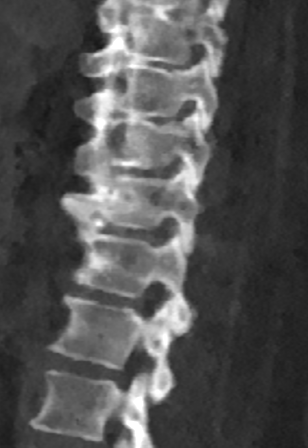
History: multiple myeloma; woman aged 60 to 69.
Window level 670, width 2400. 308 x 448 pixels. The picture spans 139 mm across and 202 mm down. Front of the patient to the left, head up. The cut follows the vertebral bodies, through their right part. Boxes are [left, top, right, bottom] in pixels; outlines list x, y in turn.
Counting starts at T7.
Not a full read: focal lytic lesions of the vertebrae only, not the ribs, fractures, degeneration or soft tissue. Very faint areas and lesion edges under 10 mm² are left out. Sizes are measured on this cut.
Sagittal CT reformat of the spine, virtual monoenergetic reconstruction at 40 keV; unenhanced low-dose dual-energy scan.
Vertebrae in view: T7 to L2.
Lesions:
- Osteolytic lesion, 12 x 7 mm, at [107, 126, 123, 148].
- Osteolytic lesion, 5 x 5 mm, at [150, 193, 160, 203].
- Osteolytic lesion, 8 x 6 mm, at [120, 252, 134, 268].